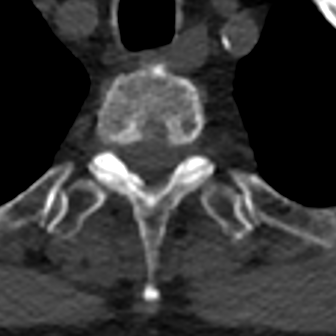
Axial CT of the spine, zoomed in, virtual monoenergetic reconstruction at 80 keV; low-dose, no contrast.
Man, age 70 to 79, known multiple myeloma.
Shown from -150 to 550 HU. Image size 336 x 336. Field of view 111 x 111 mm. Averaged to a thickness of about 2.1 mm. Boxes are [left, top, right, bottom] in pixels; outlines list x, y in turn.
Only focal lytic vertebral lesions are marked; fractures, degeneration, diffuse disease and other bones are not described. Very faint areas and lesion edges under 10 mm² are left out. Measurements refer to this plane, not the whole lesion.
Thoracic spine.
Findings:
8 by 5 mm focal osteolytic lesion, at [145, 118, 167, 137]. Focal osteolytic lesion, 4 by 3 mm, at [182, 121, 194, 131].
In all, two focal osteolytic lesions on this image. The largest measures 8 by 5 mm.